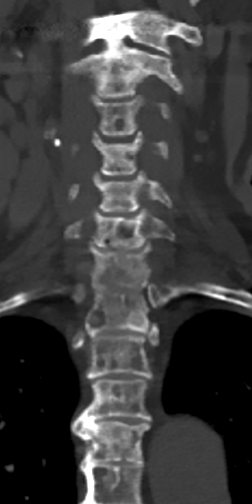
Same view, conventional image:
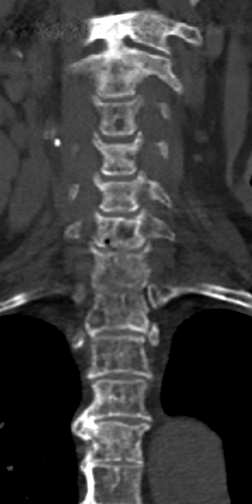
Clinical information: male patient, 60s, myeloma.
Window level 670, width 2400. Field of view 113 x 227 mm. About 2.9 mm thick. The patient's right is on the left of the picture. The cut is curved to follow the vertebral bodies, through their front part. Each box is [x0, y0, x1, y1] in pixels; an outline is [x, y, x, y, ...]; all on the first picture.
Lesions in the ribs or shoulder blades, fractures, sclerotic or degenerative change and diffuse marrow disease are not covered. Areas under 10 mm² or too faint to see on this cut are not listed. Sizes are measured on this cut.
Top picture: coronal reconstruction of a spine CT, virtual monoenergetic reconstruction at 40 keV; low-dose, no contrast.
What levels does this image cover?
Vertebrae in view: C1 to T5.
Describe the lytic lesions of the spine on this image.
- Focal osteolytic lesion, 4 mm, at [111, 63, 119, 69].
- Focal osteolytic lesion, 6 mm, at [114, 118, 123, 130].
- Focal osteolytic lesion, 9 mm, at [116, 224, 134, 238].
- Focal osteolytic lesion, 10 mm, at [88, 307, 105, 327].
- Focal osteolytic lesion, 7 mm, at [124, 296, 136, 308].
- Focal osteolytic lesion, 4 mm, at [96, 359, 104, 367].
- Focal osteolytic lesion, 11 mm, at [131, 345, 141, 369].
- Focal osteolytic lesion, 4 mm, at [131, 404, 139, 411].
- Focal osteolytic lesion, 7 mm, at [132, 432, 136, 447].
- Focal osteolytic lesion, partly visible, outline [97, 468, 106, 469, 106, 474, 100, 478, 106, 489, 112, 490, 116, 488, 122, 478, 126, 485, 122, 491, 115, 493, 115, 498, 111, 501, 103, 503, 96, 500, 98, 490, 96, 488, 94, 470].